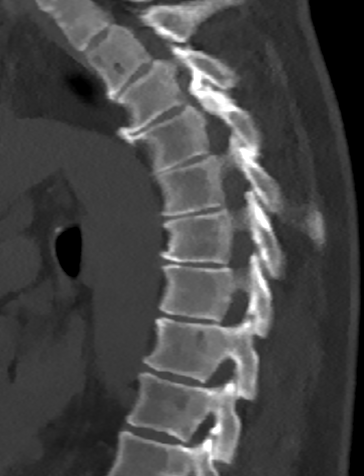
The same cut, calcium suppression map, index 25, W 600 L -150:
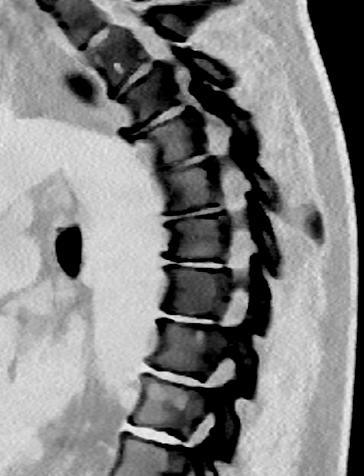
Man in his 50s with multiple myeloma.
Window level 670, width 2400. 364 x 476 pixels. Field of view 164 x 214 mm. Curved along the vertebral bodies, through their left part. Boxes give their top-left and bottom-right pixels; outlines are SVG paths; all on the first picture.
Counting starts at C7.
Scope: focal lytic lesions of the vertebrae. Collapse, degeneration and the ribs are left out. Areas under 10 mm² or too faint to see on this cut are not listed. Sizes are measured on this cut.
Top picture: sagittal CT reformat of the spine, monoenergetic 40 keV image; low-dose technique without contrast.
Vertebrae in view: C7 to T10.
Spine lesions on this image:
- Focal lytic lesion, 5 by 3 mm, at x1=114 y1=63 x2=122 y2=72.